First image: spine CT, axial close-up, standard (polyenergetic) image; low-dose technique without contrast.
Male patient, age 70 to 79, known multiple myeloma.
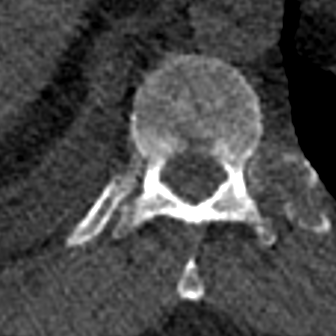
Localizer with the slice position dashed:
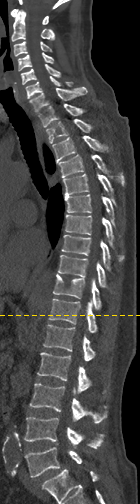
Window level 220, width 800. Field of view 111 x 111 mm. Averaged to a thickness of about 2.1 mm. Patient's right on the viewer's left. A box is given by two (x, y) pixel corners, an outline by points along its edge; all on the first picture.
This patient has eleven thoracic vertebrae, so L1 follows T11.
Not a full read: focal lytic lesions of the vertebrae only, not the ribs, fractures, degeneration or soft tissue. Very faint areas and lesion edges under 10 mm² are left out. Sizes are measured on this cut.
The slice cuts parts of T10 and T11.
Vertebra: (115, 55)-(274, 243).
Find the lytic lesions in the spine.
No lytic lesion was outlined on this cut.